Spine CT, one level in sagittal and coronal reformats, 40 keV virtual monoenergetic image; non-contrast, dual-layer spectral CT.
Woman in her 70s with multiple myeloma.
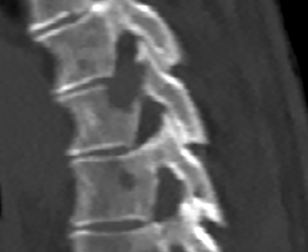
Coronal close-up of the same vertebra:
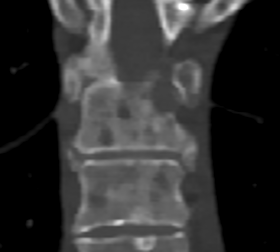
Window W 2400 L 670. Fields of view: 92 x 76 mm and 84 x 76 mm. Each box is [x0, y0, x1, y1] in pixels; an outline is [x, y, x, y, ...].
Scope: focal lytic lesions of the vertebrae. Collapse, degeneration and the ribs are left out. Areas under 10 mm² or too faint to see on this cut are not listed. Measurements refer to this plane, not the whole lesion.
Region: thoracic spine.
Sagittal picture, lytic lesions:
0.9 x 0.6 cm lytic lesion, at [107, 86, 131, 110]. Lytic lesion, 0.6 x 0.4 cm, at [119, 171, 134, 188].
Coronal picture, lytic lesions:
Lytic lesion, 0.6 x 0.4 cm, at [98, 126, 113, 145]. 0.5 x 0.3 cm lytic lesion, at [117, 103, 129, 118]. Lytic lesion, 0.8 x 0.6 cm, at [150, 90, 171, 113].
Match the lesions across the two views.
Sagittal [107, 86, 131, 110] matches coronal [150, 90, 171, 113]; AP 7 mm, transverse 6 mm, craniocaudal 7 mm.